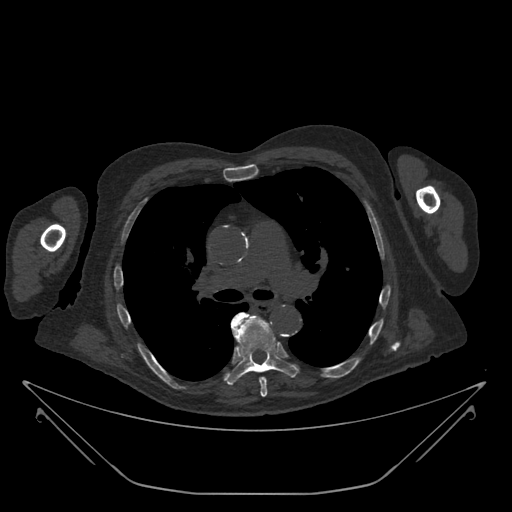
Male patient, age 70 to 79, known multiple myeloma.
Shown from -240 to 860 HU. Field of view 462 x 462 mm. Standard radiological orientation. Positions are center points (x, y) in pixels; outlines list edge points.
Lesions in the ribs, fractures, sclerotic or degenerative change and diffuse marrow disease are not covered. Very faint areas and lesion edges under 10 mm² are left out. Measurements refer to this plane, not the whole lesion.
Axial CT slice of the trunk, standard (polyenergetic) image; non-contrast, dual-layer spectral CT.
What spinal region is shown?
Thoracic spine.
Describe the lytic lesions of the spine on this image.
No lytic lesion is recorded on this cut.